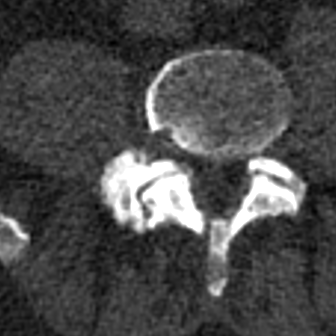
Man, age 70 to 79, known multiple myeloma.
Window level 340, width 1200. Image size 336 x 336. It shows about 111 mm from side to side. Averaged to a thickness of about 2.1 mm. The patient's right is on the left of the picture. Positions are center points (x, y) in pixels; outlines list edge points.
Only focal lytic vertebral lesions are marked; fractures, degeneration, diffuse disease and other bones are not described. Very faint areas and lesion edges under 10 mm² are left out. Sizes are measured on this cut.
Axial CT of the spine, zoomed in, conventional reconstruction; low-dose, no contrast.
Lumbar spine.
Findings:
No focal lytic lesion is marked on this image.